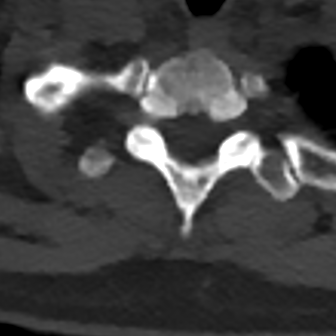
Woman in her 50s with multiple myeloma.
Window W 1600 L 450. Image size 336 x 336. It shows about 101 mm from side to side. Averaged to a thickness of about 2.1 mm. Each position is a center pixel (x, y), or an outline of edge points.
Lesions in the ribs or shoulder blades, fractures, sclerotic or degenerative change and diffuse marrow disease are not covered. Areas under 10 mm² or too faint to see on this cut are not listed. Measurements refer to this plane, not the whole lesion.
Axial CT slice, enlarged on the vertebra, virtual monoenergetic reconstruction at 40 keV; unenhanced low-dose dual-energy scan.
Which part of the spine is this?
The slice lies in the thoracic spine.
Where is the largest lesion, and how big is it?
No lytic lesion was outlined on this cut.